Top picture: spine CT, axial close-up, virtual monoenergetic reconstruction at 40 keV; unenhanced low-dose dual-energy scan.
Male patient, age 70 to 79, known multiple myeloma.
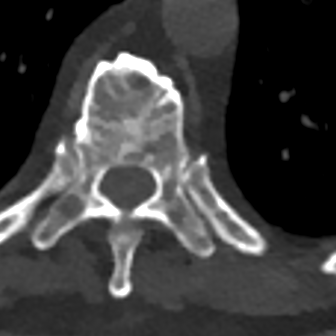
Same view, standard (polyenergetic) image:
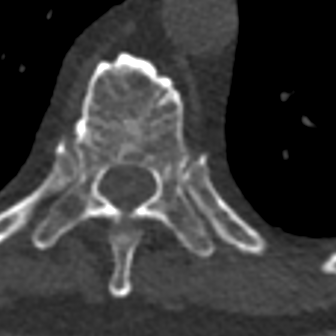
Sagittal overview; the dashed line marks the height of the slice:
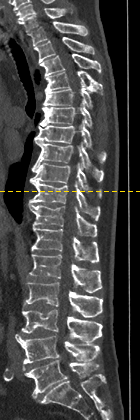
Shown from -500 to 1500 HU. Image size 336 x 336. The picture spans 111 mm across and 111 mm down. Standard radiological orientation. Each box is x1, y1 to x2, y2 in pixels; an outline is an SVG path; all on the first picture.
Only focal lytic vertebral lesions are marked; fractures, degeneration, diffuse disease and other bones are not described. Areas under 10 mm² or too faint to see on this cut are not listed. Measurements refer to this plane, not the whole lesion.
The slice cuts parts of T9 and T10.
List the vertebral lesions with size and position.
- 10 x 5 mm focal osteolytic lesion, outline M133 76L146 79L152 85V94L149 95L144 89L132 88L127 80Z.